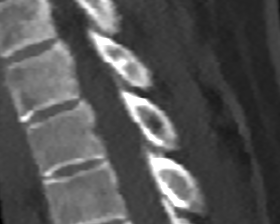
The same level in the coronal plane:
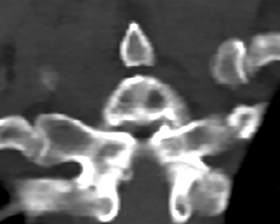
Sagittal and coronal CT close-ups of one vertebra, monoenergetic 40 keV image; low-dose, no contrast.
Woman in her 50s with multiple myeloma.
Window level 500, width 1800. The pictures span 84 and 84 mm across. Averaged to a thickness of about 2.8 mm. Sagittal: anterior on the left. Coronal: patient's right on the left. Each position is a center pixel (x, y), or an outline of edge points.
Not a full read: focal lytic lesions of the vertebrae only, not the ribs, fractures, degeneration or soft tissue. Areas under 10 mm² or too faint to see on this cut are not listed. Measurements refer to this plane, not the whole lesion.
Region: thoracic spine.
The pictures are centered on T3. Neighbors in view: T1, T2, T4 and T5.
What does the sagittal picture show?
Osteolytic lesion, 6 x 4 mm, at center (28, 101). Osteolytic lesion, 5 x 3 mm, at center (154, 124).
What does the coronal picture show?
5 x 4 mm osteolytic lesion, at center (155, 99).
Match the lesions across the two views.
The lesion at center (154, 124) (sagittal) is the one at center (155, 99) (coronal): 4 mm front to back, 4 mm side to side, 5 mm tall.